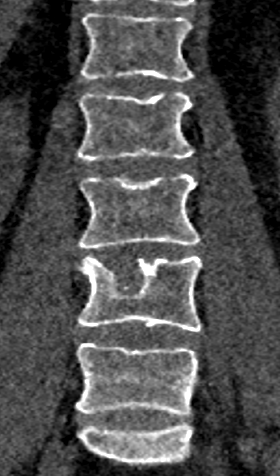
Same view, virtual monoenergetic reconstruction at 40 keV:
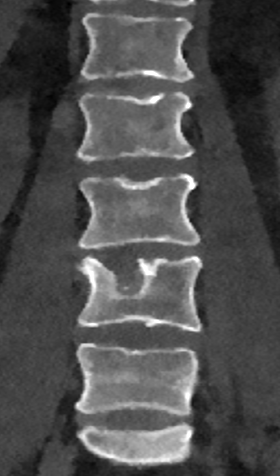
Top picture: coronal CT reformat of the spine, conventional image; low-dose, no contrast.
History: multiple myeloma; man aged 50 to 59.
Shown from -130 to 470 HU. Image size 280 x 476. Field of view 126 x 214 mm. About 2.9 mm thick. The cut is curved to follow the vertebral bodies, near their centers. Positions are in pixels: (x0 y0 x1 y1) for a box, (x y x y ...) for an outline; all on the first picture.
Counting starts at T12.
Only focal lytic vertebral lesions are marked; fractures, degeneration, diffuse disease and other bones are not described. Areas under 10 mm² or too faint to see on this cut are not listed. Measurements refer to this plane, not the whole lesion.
Vertebrae in view: T12 to L5.
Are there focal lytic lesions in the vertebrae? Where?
| Label | Size on this cut | Position |
|---|---|---|
| lytic lesion | 6 by 5 mm | (152 119 164 130) |